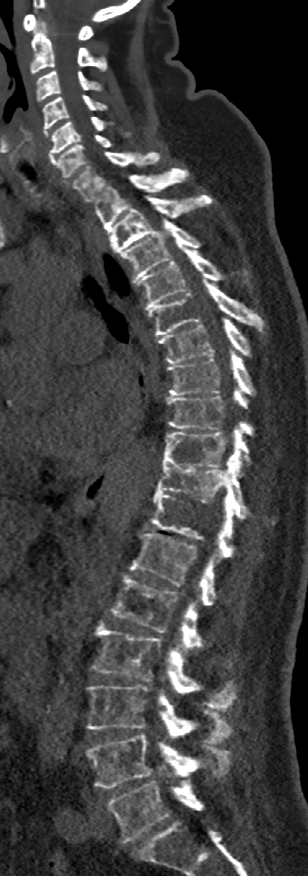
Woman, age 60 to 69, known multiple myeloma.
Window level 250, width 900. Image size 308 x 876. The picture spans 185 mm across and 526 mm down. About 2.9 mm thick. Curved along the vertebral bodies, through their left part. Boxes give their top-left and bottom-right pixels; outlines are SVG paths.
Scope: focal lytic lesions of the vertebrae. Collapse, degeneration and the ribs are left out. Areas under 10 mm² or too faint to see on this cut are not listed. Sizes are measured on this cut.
Spine CT, sagittal reformat, conventional reconstruction; non-contrast, dual-layer spectral CT.
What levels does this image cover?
Vertebrae in view: C1 to L5.
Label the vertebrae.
C1: x1=25 y1=15 x2=91 y2=40; C2: x1=30 y1=34 x2=107 y2=73; C3: x1=36 y1=71 x2=102 y2=100; C4: x1=43 y1=95 x2=107 y2=132; C5: x1=51 y1=117 x2=104 y2=153; C6: x1=49 y1=135 x2=110 y2=177; C7: x1=72 y1=152 x2=159 y2=201; T1: x1=95 y1=168 x2=187 y2=231; T2: x1=108 y1=195 x2=211 y2=252; T3: x1=121 y1=221 x2=200 y2=280; T4: x1=137 y1=245 x2=219 y2=308; T5: x1=149 y1=279 x2=263 y2=334; T6: x1=159 y1=319 x2=250 y2=363; T7: x1=168 y1=352 x2=255 y2=395; T8: x1=168 y1=390 x2=253 y2=434; T9: x1=164 y1=429 x2=250 y2=470; T10: x1=157 y1=459 x2=247 y2=518; T11: x1=152 y1=492 x2=232 y2=557; T12: x1=131 y1=534 x2=216 y2=605; L1: x1=111 y1=576 x2=201 y2=652; L2: x1=93 y1=626 x2=234 y2=708; L3: x1=87 y1=686 x2=231 y2=742; L4: x1=87 y1=736 x2=227 y2=787; L5: x1=108 y1=782 x2=201 y2=842
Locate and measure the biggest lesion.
Lytic lesion, 30 x 16 mm, outline M131 589L137 591L141 596L147 599L156 598L161 604V608L166 607L169 609L167 615L168 618L163 624L157 626L149 624L153 619L152 611H147L144 614H136L128 608L126 600L127 592Z.
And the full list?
Lytic lesion, 12 x 8 mm, at x1=97 y1=201 x2=112 y2=220.
Lytic lesion, 13 x 9 mm, at x1=118 y1=226 x2=134 y2=245.
Lytic lesion, 10 x 6 mm, at x1=136 y1=250 x2=146 y2=265.
Lytic lesion, 15 x 8 mm, at x1=147 y1=274 x2=170 y2=288.
Lytic lesion, 27 x 12 mm, outline M190 299H194L196 311L198 314L194 317L179 319L172 322L165 329H161L160 324L162 321L160 316L162 311L165 308L182 306Z.
Lytic lesion, 10 x 5 mm, at x1=170 y1=338 x2=178 y2=353.
Lytic lesion, 6 x 3 mm, seen as 2 separate areas, of which the first was measured, x1=193 y1=336 x2=198 y2=345 and x1=200 y1=334 x2=206 y2=340.
Lytic lesion, 9 x 6 mm, at x1=206 y1=410 x2=219 y2=420.
Lytic lesion, 19 x 13 mm, seen as 2 separate areas, of which the first was measured, x1=173 y1=441 x2=204 y2=462 and x1=209 y1=438 x2=216 y2=446.
Lytic lesion, 11 x 9 mm, seen as 2 separate areas, of which the first was measured, x1=163 y1=472 x2=180 y2=487 and x1=185 y1=477 x2=198 y2=487.
Lytic lesion, 27 x 16 mm, outline M165 500H173L187 506H194L198 517L196 521L198 529H193L187 526L163 524L160 519L165 513V508L163 506Z.
Lytic lesion, 30 x 16 mm, outline M131 589L137 591L141 596L147 599L156 598L161 604V608L166 607L169 609L167 615L168 618L163 624L157 626L149 624L153 619L152 611H147L144 614H136L128 608L126 600L127 592Z.
Lytic lesion, 20 x 11 mm, seen as 2 separate areas, of which the first was measured, x1=115 y1=642 x2=144 y2=663 and x1=142 y1=648 x2=156 y2=668.
Lytic lesion, 16 x 8 mm, seen as 2 separate areas, of which the first was measured, x1=109 y1=690 x2=125 y2=713 and x1=95 y1=697 x2=104 y2=710.
Lytic lesion, 20 x 13 mm, seen as 2 separate areas, of which the first was measured, x1=118 y1=741 x2=141 y2=769 and x1=98 y1=749 x2=112 y2=761.
Lytic lesion, 8 x 5 mm, at x1=130 y1=806 x2=138 y2=818.